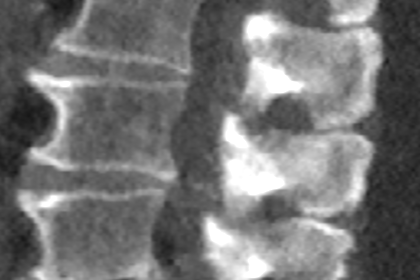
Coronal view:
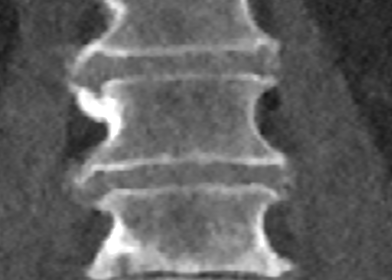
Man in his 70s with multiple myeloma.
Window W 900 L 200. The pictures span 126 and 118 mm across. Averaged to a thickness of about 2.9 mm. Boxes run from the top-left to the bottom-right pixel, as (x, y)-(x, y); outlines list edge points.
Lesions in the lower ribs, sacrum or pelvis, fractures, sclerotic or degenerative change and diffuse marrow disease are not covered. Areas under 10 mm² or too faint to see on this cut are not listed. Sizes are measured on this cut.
Two enlarged CT reformats of a vertebra, sagittal then coronal, monoenergetic 80 keV image; low-dose technique without contrast.
The pictures show the lumbar spine.
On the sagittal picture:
0.6 x 0.4 cm lytic lesion, at (86, 97)-(104, 110). Lytic lesion, 0.7 x 0.4 cm, at (117, 97)-(140, 112).
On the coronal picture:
Lytic lesion, 0.7 x 0.4 cm, at (156, 91)-(179, 104).
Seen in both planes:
Sagittal (117, 97)-(140, 112) matches coronal (156, 91)-(179, 104); AP 7 mm, transverse 7 mm, craniocaudal 5 mm.